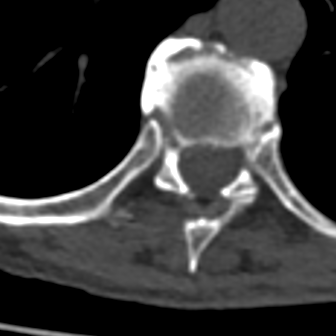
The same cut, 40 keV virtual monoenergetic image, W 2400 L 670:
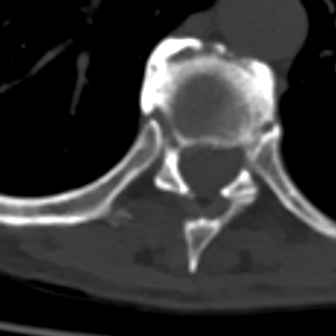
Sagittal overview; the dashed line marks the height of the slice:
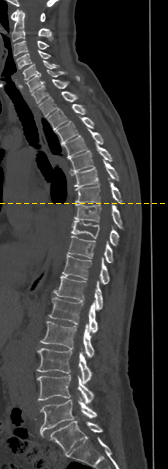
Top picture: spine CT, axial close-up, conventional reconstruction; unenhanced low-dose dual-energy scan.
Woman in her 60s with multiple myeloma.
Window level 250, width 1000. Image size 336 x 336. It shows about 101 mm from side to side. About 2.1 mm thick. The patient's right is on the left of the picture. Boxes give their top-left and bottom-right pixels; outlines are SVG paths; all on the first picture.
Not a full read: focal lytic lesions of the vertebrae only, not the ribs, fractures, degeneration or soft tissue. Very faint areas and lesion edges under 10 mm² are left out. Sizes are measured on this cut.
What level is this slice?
The slice cuts parts of T7 and T8.
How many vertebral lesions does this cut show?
No focal lytic lesion is marked on this image.